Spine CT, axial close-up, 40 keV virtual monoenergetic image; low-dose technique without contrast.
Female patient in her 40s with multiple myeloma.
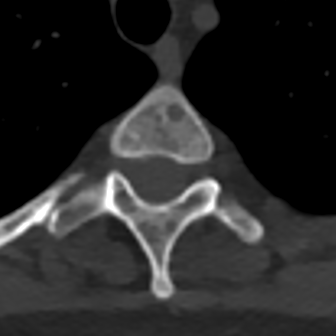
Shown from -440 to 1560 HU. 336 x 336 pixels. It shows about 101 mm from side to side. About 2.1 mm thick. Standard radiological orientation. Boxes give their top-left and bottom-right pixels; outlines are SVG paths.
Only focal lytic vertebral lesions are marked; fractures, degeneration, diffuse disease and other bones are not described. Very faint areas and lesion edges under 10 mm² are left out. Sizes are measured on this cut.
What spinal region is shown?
The slice lies in the thoracic spine.
Levels in the slice: T3 and T4.
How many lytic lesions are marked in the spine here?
Two focal osteolytic lesions.
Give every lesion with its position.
- 5 x 3 mm focal osteolytic lesion, at x1=163 y1=141 x2=178 y2=150.
- 5 x 4 mm focal osteolytic lesion, at x1=169 y1=105 x2=181 y2=120.